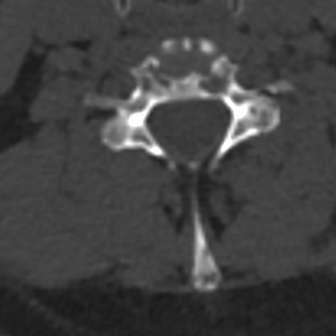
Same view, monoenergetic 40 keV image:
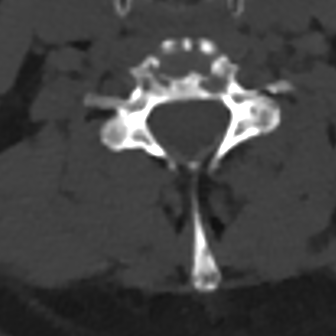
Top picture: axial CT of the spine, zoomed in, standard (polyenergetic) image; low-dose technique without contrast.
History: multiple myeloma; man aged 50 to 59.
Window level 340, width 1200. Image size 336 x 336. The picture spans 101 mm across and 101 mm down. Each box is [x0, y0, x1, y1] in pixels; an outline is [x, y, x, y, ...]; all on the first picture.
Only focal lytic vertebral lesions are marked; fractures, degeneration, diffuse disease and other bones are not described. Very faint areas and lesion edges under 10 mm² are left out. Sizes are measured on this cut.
Region: cervical spine.
Vertebra: [85, 57, 291, 156].
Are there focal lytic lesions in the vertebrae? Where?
Lytic lesion, 8 x 6 mm, in 2 parts (size of the first), [202, 66, 225, 92] and [151, 67, 168, 86].
In all, one lytic lesion on this image.